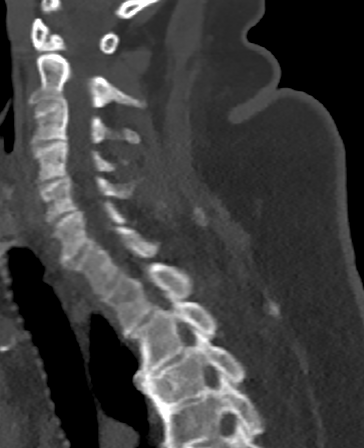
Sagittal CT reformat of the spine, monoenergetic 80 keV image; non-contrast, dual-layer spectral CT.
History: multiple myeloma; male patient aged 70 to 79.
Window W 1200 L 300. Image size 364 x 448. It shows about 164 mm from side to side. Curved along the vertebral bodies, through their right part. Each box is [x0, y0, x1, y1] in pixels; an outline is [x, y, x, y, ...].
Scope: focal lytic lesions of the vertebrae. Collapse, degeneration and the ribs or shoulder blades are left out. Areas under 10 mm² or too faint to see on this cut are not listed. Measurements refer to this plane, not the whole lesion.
Vertebrae in view: C1 to T5.
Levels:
C1: [31, 18, 116, 52]
C2: [31, 54, 145, 106]
C3: [31, 98, 138, 143]
C4: [33, 141, 112, 179]
C5: [39, 177, 131, 221]
C6: [55, 201, 125, 263]
C7: [69, 212, 203, 293]
T1: [102, 264, 192, 333]
T2: [133, 301, 216, 385]
T3: [141, 331, 244, 412]
T4: [161, 375, 262, 447]
T5: [207, 422, 259, 447]
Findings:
No lytic lesion was outlined on this cut.